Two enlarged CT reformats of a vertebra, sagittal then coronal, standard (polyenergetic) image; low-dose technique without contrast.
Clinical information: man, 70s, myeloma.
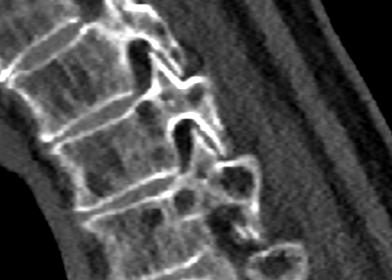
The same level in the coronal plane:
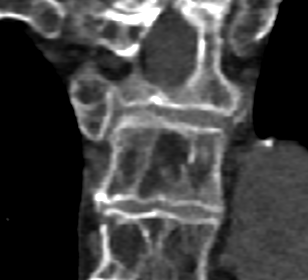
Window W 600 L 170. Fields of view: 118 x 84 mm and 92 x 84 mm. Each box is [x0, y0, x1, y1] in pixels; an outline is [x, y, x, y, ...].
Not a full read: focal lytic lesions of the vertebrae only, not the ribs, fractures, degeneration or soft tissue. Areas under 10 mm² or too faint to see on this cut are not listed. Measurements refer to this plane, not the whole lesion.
Thoracic spine.
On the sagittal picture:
- Partly shown focal lytic lesion, at [0, 29, 17, 61].
- 18 x 14 mm focal lytic lesion, outline [51, 63, 61, 66, 74, 85, 77, 79, 70, 67, 78, 65, 88, 75, 95, 99, 91, 103, 74, 99, 69, 87, 61, 87, 63, 99, 69, 110, 64, 111, 57, 107, 51, 101, 50, 85, 42, 79, 50, 75, 48, 65].
- 16 x 11 mm focal lytic lesion, in 3 parts (size of the first), outline [100, 142, 107, 143, 118, 152, 125, 172, 119, 176, 107, 170, 102, 178, 108, 182, 108, 187, 102, 193, 96, 194, 88, 185, 87, 173, 101, 161, 100, 157, 106, 152, 100, 147], [139, 101, 163, 137] and [146, 147, 164, 160].
- 10 x 6 mm focal lytic lesion, at [142, 209, 160, 242].
- 5 x 4 mm focal lytic lesion, at [178, 193, 190, 208].
- 8 x 6 mm focal lytic lesion, at [226, 169, 251, 191].
- 7 x 5 mm focal lytic lesion, at [265, 257, 287, 273].
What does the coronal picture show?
23 x 18 mm focal lytic lesion, in 2 parts (size of the first), outline [163, 131, 175, 132, 187, 140, 189, 164, 204, 160, 209, 163, 210, 169, 200, 187, 192, 185, 188, 168, 182, 166, 178, 176, 167, 168, 163, 169, 161, 181, 156, 188, 150, 193, 139, 192, 139, 184, 152, 164, 155, 143] and [123, 149, 136, 181].
16 x 10 mm focal lytic lesion, in 3 parts (size of the first), [110, 219, 145, 267], [165, 229, 197, 279] and [149, 218, 161, 232].